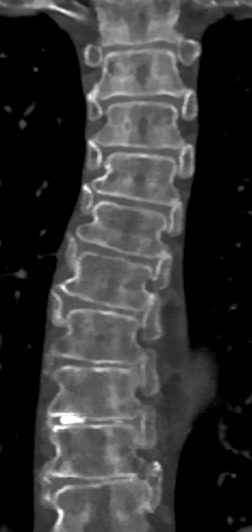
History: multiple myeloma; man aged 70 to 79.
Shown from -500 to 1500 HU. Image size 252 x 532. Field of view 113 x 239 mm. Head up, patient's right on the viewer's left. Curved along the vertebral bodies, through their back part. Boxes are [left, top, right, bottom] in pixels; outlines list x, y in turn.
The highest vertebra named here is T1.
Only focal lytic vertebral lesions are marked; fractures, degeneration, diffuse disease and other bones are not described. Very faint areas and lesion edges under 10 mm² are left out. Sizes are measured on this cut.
Spine CT, coronal reformat, virtual monoenergetic reconstruction at 40 keV; low-dose technique without contrast.
Levels shown: T1 to T10.
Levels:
T1: [93, 0, 179, 46]; T2: [93, 49, 185, 99]; T3: [96, 102, 182, 148]; T4: [91, 153, 179, 204]; T5: [76, 201, 166, 257]; T6: [60, 251, 152, 311]; T7: [52, 309, 142, 364]; T8: [48, 366, 140, 420]; T9: [43, 421, 142, 478]; T10: [50, 480, 147, 531]
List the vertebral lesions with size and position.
| Label | Size on this cut | Position |
|---|---|---|
| osteolytic lesion | partly shown | [154, 0, 168, 11] |
| osteolytic lesion | 6 x 2 mm | [108, 60, 112, 72] |
| osteolytic lesion | 4 x 3 mm | [108, 173, 117, 180] |
| osteolytic lesion | 6 x 5 mm | [56, 341, 68, 351] |
| osteolytic lesion | 5 x 3 mm | [61, 432, 68, 442] |
| osteolytic lesion | 5 x 3 mm | [132, 459, 138, 469] |